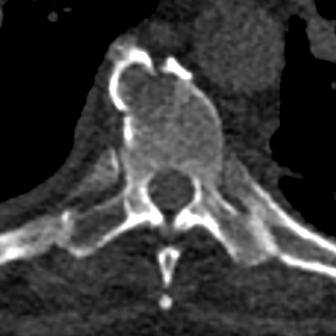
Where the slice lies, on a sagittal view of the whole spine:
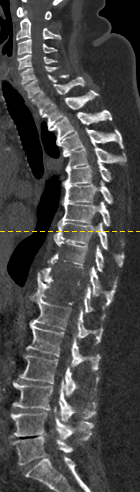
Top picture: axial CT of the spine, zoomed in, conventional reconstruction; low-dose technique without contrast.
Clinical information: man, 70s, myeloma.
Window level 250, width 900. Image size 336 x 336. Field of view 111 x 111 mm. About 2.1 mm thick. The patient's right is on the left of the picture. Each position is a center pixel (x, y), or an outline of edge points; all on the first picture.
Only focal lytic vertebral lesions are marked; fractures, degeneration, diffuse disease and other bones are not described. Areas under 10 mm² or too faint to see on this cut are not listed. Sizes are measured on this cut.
The slice cuts parts of T7 and T8.
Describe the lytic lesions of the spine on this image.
18 x 14 mm lytic lesion, outline (131, 64) (140, 64) (145, 72) (153, 76) (158, 70) (174, 74) (176, 80) (173, 84) (173, 94) (166, 96) (164, 103) (158, 107) (131, 103) (121, 79) (121, 74).
Summary: one lytic lesion.